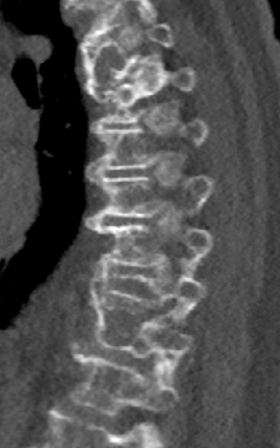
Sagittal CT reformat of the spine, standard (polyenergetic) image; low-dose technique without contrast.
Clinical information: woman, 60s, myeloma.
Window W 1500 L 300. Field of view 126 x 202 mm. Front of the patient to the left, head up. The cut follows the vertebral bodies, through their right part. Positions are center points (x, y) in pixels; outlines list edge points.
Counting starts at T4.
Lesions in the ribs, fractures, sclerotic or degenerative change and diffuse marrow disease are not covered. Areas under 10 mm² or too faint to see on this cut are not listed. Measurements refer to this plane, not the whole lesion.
The image shows T4 to L1.
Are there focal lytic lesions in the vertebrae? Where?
1.5 x 1.0 cm lytic lesion, at center (109, 64); about 70 HU inside. Lytic lesion, 1.1 x 0.5 cm, at center (142, 289). 2.5 x 1.7 cm lytic lesion, in 2 parts (size of the first), center (124, 329) and center (164, 338); about 60 HU inside. Lytic lesion, 1.4 x 1.1 cm, at center (105, 380); about 50 HU inside. Lytic lesion, 0.8 x 0.5 cm, at center (133, 391). Lytic lesion, partly shown, at center (82, 435); about 80 HU inside.
Total: six lytic lesions.